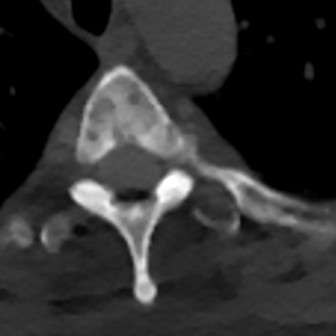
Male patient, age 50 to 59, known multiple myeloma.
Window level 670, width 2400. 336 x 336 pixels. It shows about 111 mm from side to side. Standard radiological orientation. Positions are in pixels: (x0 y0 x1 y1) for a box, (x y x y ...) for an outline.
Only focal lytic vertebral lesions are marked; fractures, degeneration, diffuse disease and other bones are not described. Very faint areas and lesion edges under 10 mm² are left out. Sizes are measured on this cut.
Axial CT slice, enlarged on the vertebra, 40 keV virtual monoenergetic image; unenhanced low-dose dual-energy scan.
Region: thoracic spine.
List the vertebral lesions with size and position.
Osteolytic lesion, 0.4 x 0.3 cm, at (128 93 138 104).
In all, one osteolytic lesion on this image.